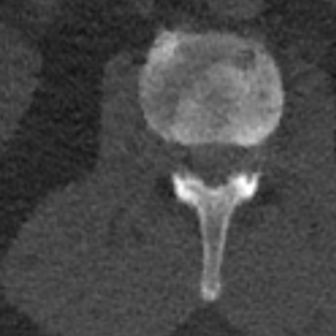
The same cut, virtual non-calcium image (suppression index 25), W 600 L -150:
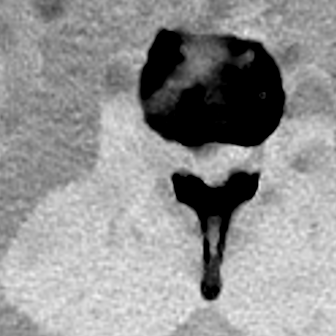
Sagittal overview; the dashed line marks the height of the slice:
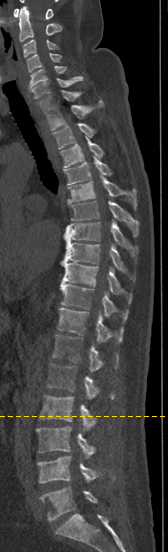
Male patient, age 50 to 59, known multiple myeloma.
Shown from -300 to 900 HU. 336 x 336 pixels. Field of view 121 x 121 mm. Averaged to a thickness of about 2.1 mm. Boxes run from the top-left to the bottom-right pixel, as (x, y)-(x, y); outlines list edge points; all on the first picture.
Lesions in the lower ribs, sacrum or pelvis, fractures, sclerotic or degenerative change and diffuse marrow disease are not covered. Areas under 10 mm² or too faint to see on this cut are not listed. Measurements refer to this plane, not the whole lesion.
Top picture: transverse CT image centered on the spine, virtual monoenergetic reconstruction at 80 keV; low-dose technique without contrast.
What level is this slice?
The slice passes through L2.
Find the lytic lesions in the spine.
8 x 5 mm focal lytic lesion, at (234, 51)-(254, 68).